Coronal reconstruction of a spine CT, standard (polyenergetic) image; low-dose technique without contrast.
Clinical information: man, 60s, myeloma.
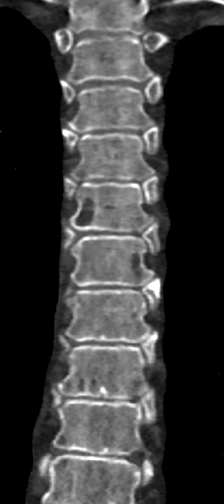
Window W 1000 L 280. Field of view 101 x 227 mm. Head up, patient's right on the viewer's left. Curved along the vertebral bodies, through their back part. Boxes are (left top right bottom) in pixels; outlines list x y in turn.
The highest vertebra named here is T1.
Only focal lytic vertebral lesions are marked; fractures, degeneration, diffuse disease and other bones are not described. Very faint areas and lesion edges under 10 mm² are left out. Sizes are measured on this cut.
Levels shown: T1 to T10.
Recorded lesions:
| Label | Size on this cut | Position |
|---|---|---|
| lytic lesion | 13 by 7 mm, mean about 0 HU | (75 198 92 225) |
| lytic lesion | 8 by 3 mm | (132 253 139 271) |